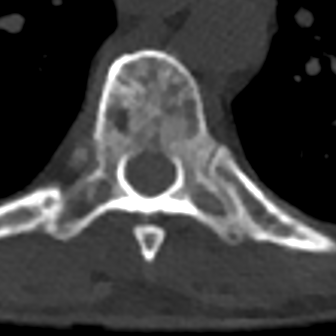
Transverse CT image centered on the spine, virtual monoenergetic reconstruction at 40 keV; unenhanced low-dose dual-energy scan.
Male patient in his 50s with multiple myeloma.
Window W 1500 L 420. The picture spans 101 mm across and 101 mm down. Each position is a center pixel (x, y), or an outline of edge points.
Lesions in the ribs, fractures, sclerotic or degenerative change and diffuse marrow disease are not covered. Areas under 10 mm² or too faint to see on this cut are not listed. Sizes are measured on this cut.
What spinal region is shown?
Thoracic spine.
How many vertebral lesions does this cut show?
Three osteolytic lesions.
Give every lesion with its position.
8 x 5 mm osteolytic lesion, outline (110, 109) (126, 111) (128, 120) (125, 132) (122, 132) (115, 125) (115, 120) (109, 116).
9 x 5 mm osteolytic lesion, outline (150, 57) (156, 58) (159, 64) (156, 79) (142, 84) (139, 77) (148, 73).
5 x 4 mm osteolytic lesion, at center (171, 91).